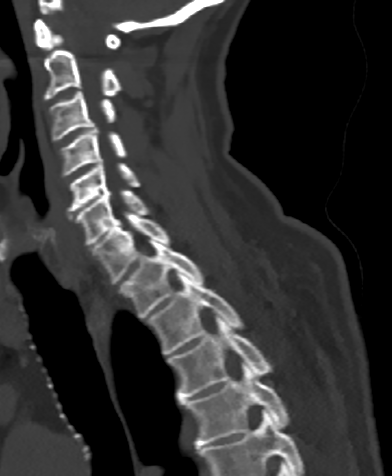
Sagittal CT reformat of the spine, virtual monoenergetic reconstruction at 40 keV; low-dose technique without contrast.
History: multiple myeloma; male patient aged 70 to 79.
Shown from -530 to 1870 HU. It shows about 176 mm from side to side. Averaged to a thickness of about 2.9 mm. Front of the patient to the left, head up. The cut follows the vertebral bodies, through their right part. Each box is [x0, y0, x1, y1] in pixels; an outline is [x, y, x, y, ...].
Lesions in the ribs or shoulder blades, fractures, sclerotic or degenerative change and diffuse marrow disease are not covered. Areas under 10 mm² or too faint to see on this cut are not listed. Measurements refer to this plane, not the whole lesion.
Levels shown: C1 to T5.
Findings:
No lytic lesion is recorded on this cut.